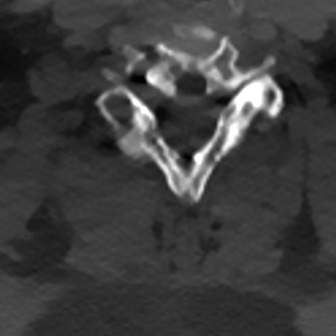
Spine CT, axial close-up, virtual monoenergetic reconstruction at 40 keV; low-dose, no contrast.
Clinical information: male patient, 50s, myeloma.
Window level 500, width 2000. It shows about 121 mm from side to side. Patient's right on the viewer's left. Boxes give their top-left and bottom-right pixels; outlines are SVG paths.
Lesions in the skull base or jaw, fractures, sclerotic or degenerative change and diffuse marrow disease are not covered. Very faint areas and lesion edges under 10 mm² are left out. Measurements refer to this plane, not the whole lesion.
The slice lies in the cervical spine.
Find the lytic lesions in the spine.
17 x 12 mm focal osteolytic lesion, seen as 3 separate areas, of which the first was measured, x1=171 y1=64 x2=205 y2=106, x1=106 y1=96 x2=132 y2=130 and x1=215 y1=49 x2=230 y2=76.
In all, one focal osteolytic lesion on this image.